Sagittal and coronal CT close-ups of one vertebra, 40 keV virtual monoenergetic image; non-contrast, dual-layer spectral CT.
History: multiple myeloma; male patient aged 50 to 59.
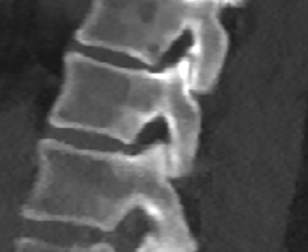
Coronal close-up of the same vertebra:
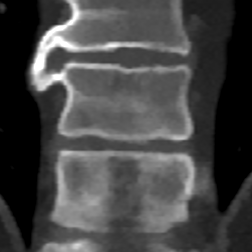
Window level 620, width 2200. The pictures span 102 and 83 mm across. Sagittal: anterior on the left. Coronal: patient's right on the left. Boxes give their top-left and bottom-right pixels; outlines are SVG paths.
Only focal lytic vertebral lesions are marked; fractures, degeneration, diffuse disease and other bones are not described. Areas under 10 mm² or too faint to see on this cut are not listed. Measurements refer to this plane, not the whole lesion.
The pictures show the thoracic spine.
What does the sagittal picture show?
No lytic lesion was outlined on this cut.
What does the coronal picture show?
No focal lytic lesion is marked on this image.